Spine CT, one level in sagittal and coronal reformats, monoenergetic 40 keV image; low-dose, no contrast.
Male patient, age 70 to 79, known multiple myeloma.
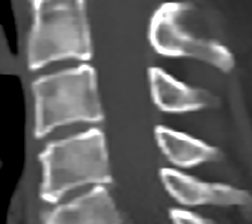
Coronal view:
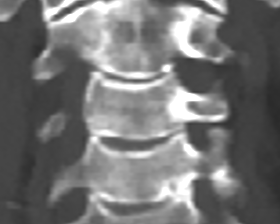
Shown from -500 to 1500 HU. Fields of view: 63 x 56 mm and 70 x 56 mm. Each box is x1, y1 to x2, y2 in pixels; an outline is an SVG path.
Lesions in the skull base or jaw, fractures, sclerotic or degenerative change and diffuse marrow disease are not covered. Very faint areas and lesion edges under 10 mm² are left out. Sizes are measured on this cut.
Region: cervical spine.
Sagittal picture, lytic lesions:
No focal lytic lesion is marked on this image.
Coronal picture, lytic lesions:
No lytic lesion is recorded on this cut.